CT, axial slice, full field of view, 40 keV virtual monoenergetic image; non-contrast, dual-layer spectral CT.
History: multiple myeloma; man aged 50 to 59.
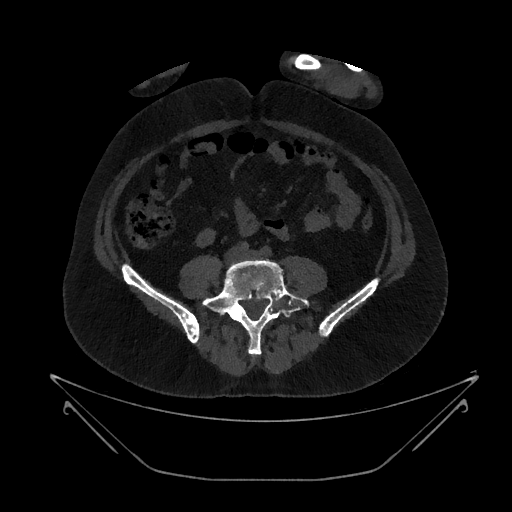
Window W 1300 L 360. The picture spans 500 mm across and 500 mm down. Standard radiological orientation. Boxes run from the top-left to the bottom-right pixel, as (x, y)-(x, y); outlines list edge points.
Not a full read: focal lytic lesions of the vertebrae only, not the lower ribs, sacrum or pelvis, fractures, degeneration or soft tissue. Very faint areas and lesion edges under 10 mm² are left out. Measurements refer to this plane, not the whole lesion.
Region: lumbar spine.
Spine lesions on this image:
| Label | Size on this cut | Position |
|---|---|---|
| focal lytic lesion | 10 x 7 mm | (240, 267)-(247, 273) |
| focal lytic lesion | 8 x 5 mm | (251, 290)-(255, 296) |
| focal lytic lesion | 25 x 15 mm | seen as 2 separate areas, of which the first was measured, (269, 295)-(291, 313) and (271, 294)-(275, 298) |